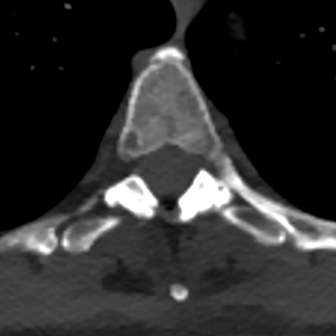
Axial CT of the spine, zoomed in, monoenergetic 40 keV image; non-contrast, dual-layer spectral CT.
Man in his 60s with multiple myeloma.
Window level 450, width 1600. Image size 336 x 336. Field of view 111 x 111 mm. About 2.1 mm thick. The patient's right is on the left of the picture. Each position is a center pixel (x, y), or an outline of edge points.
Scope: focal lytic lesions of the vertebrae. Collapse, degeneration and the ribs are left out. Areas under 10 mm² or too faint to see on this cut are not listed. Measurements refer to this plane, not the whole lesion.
Region: thoracic spine.
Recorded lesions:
Focal osteolytic lesion, 5 x 4 mm, at center (131, 140).